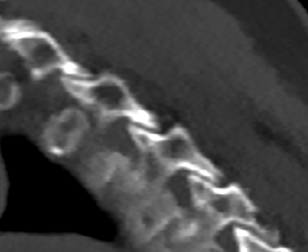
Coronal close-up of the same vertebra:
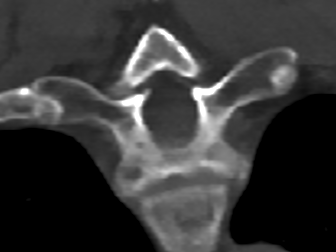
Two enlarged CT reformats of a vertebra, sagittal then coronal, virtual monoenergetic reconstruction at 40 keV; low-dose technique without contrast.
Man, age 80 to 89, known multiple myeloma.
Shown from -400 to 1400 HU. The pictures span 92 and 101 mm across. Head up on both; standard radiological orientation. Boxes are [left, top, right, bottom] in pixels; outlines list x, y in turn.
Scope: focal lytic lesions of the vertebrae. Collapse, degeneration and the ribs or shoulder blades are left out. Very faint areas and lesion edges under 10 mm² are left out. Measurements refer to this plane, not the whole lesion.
Region: cervical and thoracic spine.
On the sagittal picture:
| Finding | Size | Location |
|---|---|---|
| focal lytic lesion | 0.8 x 0.5 cm | [97, 86, 121, 103] |
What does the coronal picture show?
| Label | Size on this cut | Position |
|---|---|---|
| focal lytic lesion | 0.5 x 0.4 cm | [126, 167, 141, 179] |